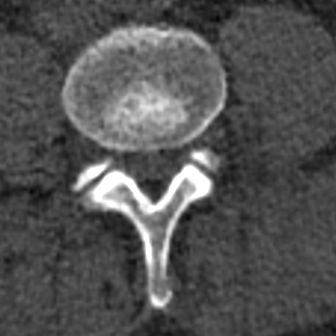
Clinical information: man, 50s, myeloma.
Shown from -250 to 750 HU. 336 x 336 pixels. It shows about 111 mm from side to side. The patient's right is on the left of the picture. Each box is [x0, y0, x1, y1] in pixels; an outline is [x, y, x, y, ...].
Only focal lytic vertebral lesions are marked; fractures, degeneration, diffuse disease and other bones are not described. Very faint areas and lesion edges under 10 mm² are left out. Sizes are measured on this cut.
Transverse CT image centered on the spine, conventional reconstruction; unenhanced low-dose dual-energy scan.
Lumbar spine.
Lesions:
No lytic lesion is recorded on this cut.